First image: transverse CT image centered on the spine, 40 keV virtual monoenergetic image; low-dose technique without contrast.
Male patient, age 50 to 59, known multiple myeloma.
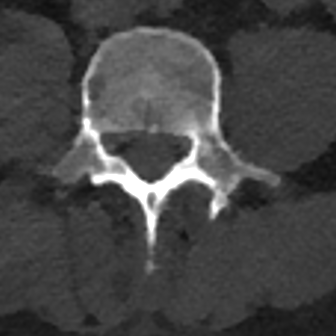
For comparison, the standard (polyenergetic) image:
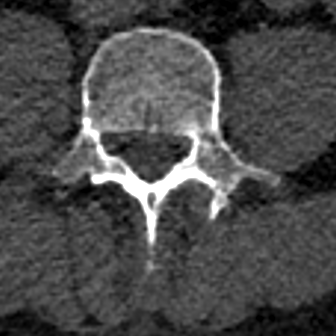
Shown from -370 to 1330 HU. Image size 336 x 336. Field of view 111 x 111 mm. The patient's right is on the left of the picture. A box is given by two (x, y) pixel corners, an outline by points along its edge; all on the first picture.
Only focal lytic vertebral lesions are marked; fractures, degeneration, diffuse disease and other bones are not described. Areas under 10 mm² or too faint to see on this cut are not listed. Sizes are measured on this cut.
Region: lumbar spine.
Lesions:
| Finding | Size | Location |
|---|---|---|
| focal lytic lesion | 8 by 6 mm | (88, 77)-(105, 99) |